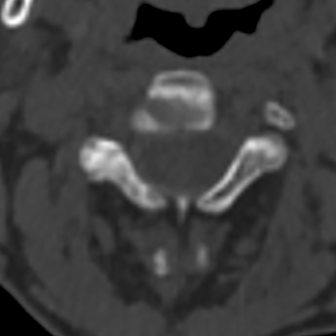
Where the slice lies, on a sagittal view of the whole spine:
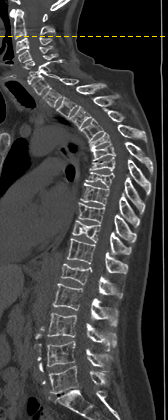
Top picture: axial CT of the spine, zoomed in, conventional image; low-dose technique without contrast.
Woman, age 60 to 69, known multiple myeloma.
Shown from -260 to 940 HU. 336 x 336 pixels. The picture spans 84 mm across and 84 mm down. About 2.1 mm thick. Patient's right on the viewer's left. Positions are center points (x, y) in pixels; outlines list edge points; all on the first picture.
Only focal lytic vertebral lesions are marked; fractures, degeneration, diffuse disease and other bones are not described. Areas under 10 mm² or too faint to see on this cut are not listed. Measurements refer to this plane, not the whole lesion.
Levels in the slice: C2 and C3.
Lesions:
No focal lytic lesion is marked on this image.